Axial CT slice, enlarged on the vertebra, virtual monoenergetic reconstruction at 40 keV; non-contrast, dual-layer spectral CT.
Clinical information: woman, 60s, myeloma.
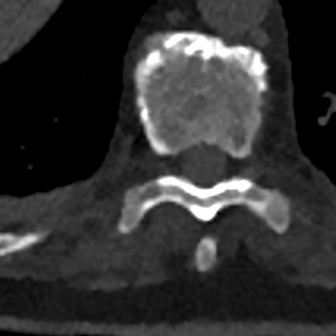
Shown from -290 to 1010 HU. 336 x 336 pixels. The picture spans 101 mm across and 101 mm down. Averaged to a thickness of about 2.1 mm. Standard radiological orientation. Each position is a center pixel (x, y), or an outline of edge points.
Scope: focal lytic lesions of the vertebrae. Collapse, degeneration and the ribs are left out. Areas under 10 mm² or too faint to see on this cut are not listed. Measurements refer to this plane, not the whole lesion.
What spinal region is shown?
Thoracic spine.
The slice cuts parts of T8 and T9.
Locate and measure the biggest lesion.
Osteolytic lesion, 8 x 4 mm, at center (197, 106).
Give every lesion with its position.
Osteolytic lesion, 8 x 4 mm, at center (197, 106).
Osteolytic lesion, 6 x 3 mm, at center (239, 138).